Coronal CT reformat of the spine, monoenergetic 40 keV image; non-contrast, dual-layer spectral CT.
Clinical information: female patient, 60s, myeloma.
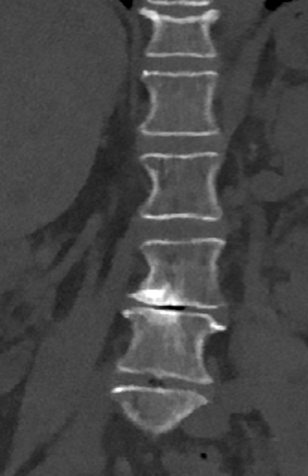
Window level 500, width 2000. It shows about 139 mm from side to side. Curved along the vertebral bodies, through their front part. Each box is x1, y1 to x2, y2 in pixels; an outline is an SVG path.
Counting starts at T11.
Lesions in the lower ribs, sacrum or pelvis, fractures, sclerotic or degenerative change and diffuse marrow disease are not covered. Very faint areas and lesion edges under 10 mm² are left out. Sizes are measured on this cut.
Levels shown: T11 to L5.
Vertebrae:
T11: x1=147 y1=0 x2=210 y2=4
T12: x1=141 y1=9 x2=218 y2=57
L1: x1=139 y1=71 x2=217 y2=135
L2: x1=140 y1=152 x2=220 y2=219
L3: x1=131 y1=238 x2=223 y2=307
L4: x1=118 y1=309 x2=223 y2=382
L5: x1=112 y1=387 x2=205 y2=429
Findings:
8 mm osteolytic lesion, at x1=160 y1=172 x2=170 y2=188. 7 mm osteolytic lesion, at x1=166 y1=254 x2=179 y2=263.
Total: two osteolytic lesions.